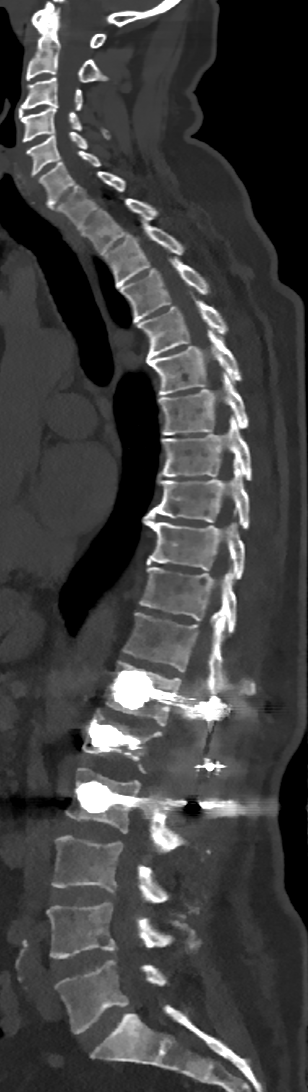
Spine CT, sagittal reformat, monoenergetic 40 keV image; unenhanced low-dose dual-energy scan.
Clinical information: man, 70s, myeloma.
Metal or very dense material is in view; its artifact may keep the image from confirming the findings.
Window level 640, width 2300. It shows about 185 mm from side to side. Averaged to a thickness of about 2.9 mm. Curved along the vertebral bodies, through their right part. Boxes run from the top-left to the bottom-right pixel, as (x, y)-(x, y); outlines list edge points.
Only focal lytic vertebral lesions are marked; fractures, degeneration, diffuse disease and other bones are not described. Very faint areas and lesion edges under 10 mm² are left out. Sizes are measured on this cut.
Levels shown: C1 to L5.
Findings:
| Label | Size on this cut | Position |
|---|---|---|
| focal lytic lesion | 4 mm | (104, 236)-(109, 242) |
| focal lytic lesion | 5 mm | (182, 374)-(187, 380) |
| focal lytic lesion | 6 mm | (172, 505)-(179, 512) |
| focal lytic lesion | 5 mm | (199, 578)-(205, 584) |